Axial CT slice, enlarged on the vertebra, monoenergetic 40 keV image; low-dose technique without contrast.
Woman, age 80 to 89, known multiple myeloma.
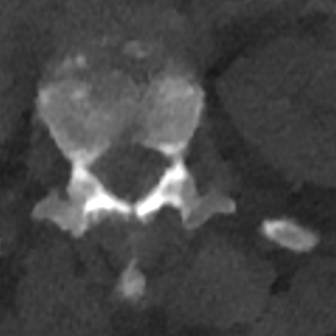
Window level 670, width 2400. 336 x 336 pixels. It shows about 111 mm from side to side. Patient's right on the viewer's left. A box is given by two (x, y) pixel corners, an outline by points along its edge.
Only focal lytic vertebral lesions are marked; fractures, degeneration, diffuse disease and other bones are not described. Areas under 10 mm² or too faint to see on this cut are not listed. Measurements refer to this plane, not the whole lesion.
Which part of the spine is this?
The slice lies in the thoracic and lumbar spine.
The slice cuts parts of T12 and L1.
The vertebra's cross-section is at (33, 77)-(234, 234).
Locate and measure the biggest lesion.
No lytic lesion was outlined on this cut.